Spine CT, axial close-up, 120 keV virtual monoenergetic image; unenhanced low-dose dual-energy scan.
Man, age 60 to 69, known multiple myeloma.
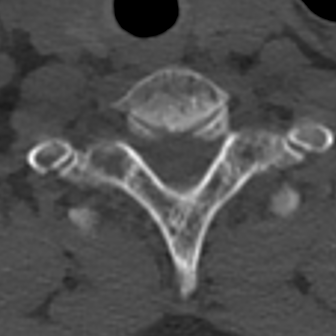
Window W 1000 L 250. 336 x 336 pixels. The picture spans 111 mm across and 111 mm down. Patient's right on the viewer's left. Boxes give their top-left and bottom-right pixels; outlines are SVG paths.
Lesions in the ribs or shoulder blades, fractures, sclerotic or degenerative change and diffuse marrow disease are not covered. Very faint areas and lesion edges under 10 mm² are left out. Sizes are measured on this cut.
The slice lies in the cervical and thoracic spine.
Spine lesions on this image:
No lytic lesion is recorded on this cut.